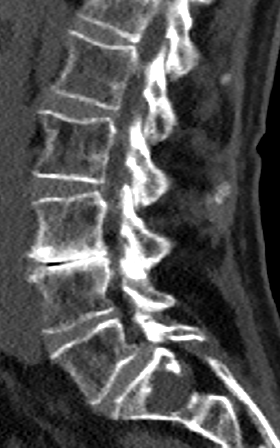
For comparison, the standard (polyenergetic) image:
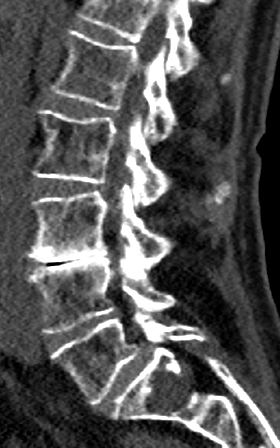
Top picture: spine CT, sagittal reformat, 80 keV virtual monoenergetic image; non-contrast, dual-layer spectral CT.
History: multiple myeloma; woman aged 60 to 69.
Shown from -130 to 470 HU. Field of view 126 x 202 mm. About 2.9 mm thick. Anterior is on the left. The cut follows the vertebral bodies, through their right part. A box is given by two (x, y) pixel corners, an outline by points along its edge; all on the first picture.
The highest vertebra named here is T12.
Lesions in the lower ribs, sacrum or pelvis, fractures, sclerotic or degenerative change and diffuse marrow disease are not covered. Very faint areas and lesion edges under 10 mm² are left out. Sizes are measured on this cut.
The image shows T12 to L5.
Lesions:
0.9 x 0.3 cm focal osteolytic lesion, at (103, 60)-(110, 79).
1.9 x 0.8 cm focal osteolytic lesion, outline (59, 121) (65, 121) (71, 126) (68, 145) (73, 150) (67, 150) (65, 152) (63, 155) (65, 161) (63, 163) (59, 161) (61, 153) (56, 151) (56, 141) (59, 132) (56, 125).
2.0 x 1.0 cm focal osteolytic lesion, outline (101, 122) (107, 122) (106, 128) (108, 132) (104, 135) (106, 137) (105, 146) (103, 148) (97, 148) (96, 140) (93, 138) (89, 146) (90, 155) (80, 156) (84, 150) (83, 143) (87, 134) (95, 133).
0.5 x 0.3 cm focal osteolytic lesion, at (81, 159)-(88, 168).
0.9 x 0.7 cm focal osteolytic lesion, in 2 parts (size of the first), (81, 206)-(95, 224) and (64, 214)-(74, 220).
0.5 x 0.4 cm focal osteolytic lesion, at (94, 300)-(102, 310).
1.4 x 0.8 cm focal osteolytic lesion, outline (70, 348) (75, 348) (78, 352) (81, 352) (82, 357) (90, 359) (87, 363) (89, 371) (77, 372) (77, 367) (71, 360) (75, 355) (67, 352).
1.5 x 0.7 cm focal osteolytic lesion, outline (94, 336) (99, 336) (105, 345) (113, 345) (112, 349) (115, 354) (113, 361) (109, 361) (103, 352) (96, 352) (88, 344) (88, 341).